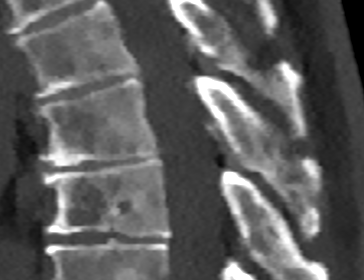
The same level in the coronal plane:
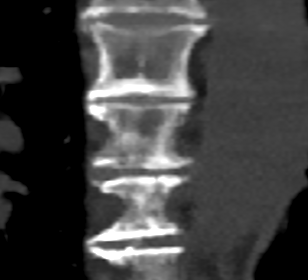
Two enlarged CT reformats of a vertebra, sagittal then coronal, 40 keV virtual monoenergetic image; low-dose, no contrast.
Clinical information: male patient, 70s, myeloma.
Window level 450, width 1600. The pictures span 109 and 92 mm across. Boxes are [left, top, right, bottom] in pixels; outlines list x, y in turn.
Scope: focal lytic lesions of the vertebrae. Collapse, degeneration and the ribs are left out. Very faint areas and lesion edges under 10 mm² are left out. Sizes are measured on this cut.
The pictures show the thoracic spine.
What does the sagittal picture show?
- Partly shown focal lytic lesion, at [22, 0, 41, 11].
- 6 mm focal lytic lesion, at [55, 60, 74, 73].
- 14 mm focal lytic lesion, at [68, 179, 104, 225].
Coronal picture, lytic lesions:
10 mm focal lytic lesion, at [115, 49, 140, 78].
8 mm focal lytic lesion, at [136, 111, 160, 135].
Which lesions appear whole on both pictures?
Sagittal [55, 60, 74, 73] matches coronal [115, 49, 140, 78]; AP 6 mm, transverse 8 mm, craniocaudal 9 mm.